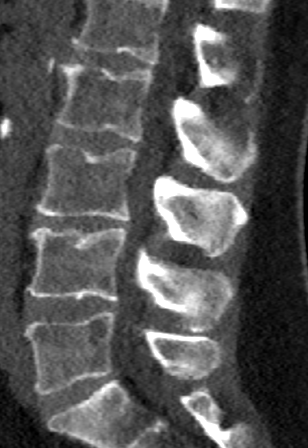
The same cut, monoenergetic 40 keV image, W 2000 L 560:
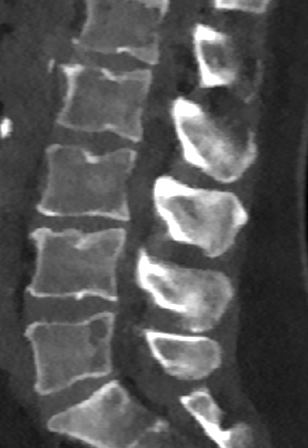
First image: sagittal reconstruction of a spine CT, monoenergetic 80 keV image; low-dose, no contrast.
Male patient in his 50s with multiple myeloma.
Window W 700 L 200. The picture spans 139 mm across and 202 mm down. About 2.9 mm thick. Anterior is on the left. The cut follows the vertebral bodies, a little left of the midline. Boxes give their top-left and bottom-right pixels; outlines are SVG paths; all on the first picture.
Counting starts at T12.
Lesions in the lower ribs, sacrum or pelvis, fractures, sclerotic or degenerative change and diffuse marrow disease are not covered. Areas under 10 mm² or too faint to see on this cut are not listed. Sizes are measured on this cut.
Levels shown: T12 to L5.
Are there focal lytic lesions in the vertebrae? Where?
[{"label": "focal lytic lesion", "size": "12 x 8 mm", "location": "x1=89 y1=320 x2=105 y2=344"}]